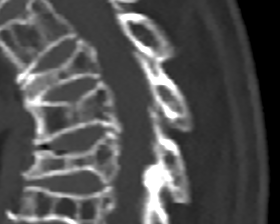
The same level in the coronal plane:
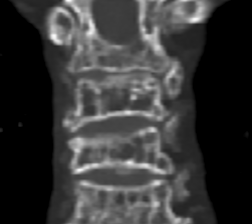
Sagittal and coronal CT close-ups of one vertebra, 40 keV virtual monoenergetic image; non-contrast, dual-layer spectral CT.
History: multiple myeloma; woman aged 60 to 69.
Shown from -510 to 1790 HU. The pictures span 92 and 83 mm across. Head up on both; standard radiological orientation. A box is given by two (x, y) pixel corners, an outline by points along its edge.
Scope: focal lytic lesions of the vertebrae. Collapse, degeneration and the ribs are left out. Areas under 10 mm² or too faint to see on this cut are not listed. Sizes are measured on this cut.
Region: thoracic spine.
Centered on T6. Also in view: T4, T5, T7 and T8.
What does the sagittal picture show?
- Partly shown osteolytic lesion, in 2 parts, (0, 25)-(40, 47) and (44, 14)-(62, 30).
- 0.6 x 0.4 cm osteolytic lesion, at (73, 54)-(84, 70).
- 0.9 x 0.6 cm osteolytic lesion, at (47, 107)-(66, 132).
- 0.5 x 0.3 cm osteolytic lesion, at (48, 159)-(63, 169).
- 0.6 x 0.4 cm osteolytic lesion, at (97, 145)-(110, 163).
- 0.7 x 0.6 cm osteolytic lesion, in 3 parts (size of the first), (56, 198)-(75, 216), (37, 193)-(50, 214) and (82, 200)-(93, 218).
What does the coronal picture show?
1.4 x 0.6 cm osteolytic lesion, in 2 parts (size of the first), (110, 93)-(150, 110) and (83, 90)-(94, 115).
0.6 x 0.3 cm osteolytic lesion, at (80, 149)-(90, 163).
1.2 x 0.8 cm osteolytic lesion, at (110, 137)-(145, 161).
0.5 x 0.3 cm osteolytic lesion, at (157, 186)-(165, 200).
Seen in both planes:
Sagittal (97, 145)-(110, 163) matches coronal (110, 137)-(145, 161); AP 4 mm, transverse 12 mm, craniocaudal 8 mm.